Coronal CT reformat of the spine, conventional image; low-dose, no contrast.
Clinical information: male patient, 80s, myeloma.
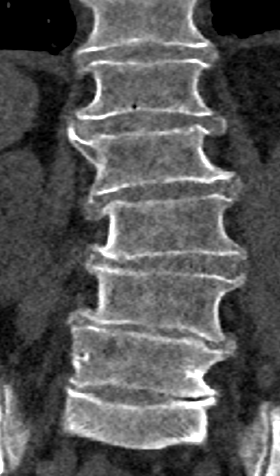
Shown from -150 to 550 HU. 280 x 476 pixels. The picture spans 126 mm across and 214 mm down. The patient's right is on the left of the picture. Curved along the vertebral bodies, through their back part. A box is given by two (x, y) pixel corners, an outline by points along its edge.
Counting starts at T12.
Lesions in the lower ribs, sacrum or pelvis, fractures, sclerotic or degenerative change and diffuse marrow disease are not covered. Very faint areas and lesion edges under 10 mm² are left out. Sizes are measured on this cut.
Levels shown: T12 to L5.
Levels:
T12: (77, 0)-(210, 52)
L1: (75, 59)-(211, 119)
L2: (69, 125)-(232, 193)
L3: (93, 194)-(245, 259)
L4: (79, 264)-(243, 341)
L5: (69, 326)-(231, 396)
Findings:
9 mm lytic lesion, at (101, 339)-(115, 357).
Summary: one lytic lesion.